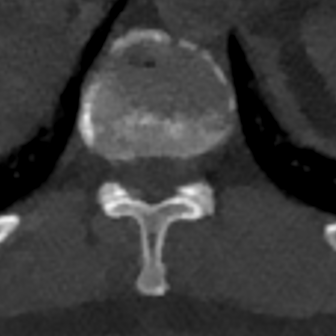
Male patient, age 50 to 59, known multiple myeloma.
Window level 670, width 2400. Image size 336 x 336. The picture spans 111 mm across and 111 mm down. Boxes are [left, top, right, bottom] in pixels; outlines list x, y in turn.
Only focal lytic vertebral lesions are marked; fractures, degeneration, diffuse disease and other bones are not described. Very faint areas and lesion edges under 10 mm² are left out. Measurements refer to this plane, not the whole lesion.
Spine CT, axial close-up, virtual monoenergetic reconstruction at 40 keV; unenhanced low-dose dual-energy scan.
Thoracic spine.
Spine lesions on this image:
No lytic lesion was outlined on this cut.